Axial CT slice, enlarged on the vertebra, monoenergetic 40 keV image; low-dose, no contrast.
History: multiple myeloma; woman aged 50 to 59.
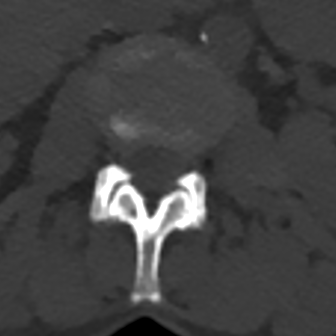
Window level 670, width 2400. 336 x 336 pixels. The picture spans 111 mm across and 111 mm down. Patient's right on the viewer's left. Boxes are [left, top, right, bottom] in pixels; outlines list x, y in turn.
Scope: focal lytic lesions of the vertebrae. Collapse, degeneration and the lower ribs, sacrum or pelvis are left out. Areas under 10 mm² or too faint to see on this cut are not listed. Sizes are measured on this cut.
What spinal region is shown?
Region: lumbar spine.
The slice cuts parts of L2 and L3.
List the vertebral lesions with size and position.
No focal lytic lesion is marked on this image.